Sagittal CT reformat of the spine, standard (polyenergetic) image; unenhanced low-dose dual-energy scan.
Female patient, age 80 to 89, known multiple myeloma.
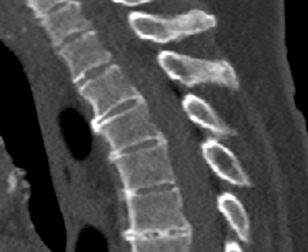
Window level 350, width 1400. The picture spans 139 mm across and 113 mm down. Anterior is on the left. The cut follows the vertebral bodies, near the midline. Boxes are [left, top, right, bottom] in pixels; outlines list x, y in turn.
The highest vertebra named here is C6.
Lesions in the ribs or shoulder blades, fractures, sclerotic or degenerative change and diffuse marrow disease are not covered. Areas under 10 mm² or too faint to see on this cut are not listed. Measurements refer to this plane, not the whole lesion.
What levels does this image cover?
Levels shown: C6 to T6.
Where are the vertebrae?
C6: [25, 0, 67, 16]
C7: [40, 0, 148, 44]
T1: [58, 8, 216, 81]
T2: [79, 51, 237, 125]
T3: [93, 93, 232, 157]
T4: [110, 139, 248, 193]
T5: [124, 187, 250, 239]
T6: [124, 232, 243, 251]
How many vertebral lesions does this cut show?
One focal osteolytic lesion.
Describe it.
Focal osteolytic lesion, 0.8 x 0.5 cm, at [217, 151, 231, 167].